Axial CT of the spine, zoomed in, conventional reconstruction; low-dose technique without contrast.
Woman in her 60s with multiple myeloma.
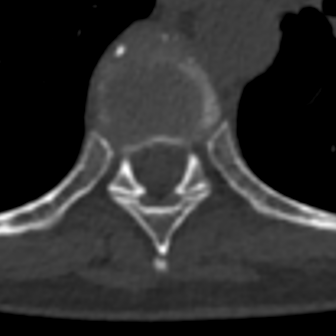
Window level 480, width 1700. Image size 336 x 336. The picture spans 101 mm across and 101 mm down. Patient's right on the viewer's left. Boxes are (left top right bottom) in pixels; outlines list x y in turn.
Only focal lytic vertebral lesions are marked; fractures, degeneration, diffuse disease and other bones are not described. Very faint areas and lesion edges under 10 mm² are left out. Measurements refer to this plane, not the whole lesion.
Region: thoracic spine.
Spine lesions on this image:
No focal lytic lesion is marked on this image.